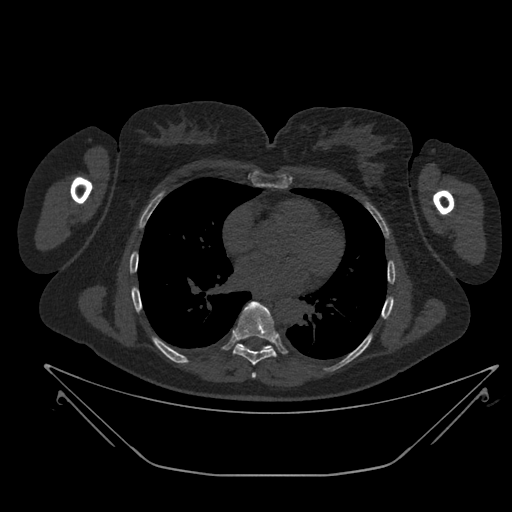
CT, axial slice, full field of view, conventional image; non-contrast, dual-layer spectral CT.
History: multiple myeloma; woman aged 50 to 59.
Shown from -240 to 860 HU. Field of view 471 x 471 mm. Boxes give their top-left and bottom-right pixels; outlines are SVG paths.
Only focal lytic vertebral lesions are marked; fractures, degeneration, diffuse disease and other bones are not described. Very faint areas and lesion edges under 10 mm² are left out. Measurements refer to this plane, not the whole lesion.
Region: thoracic spine.
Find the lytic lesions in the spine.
No focal lytic lesion is marked on this image.